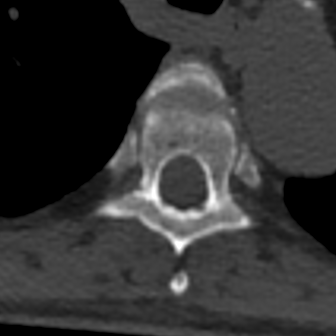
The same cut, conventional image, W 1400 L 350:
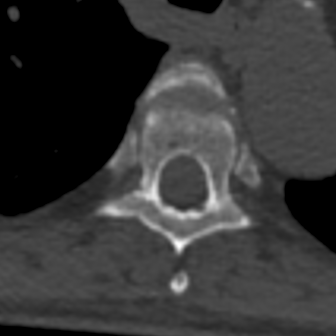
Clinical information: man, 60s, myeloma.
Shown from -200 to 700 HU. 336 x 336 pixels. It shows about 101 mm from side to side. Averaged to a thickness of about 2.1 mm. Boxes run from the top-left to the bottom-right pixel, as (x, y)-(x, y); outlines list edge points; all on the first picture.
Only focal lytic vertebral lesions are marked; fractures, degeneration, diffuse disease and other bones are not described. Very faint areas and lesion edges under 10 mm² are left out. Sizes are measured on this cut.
First image: transverse CT image centered on the spine, 80 keV virtual monoenergetic image; low-dose technique without contrast.
Thoracic spine.
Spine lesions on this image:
No focal lytic lesion is marked on this image.